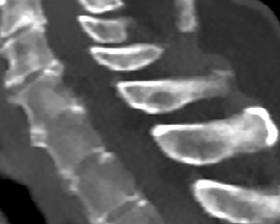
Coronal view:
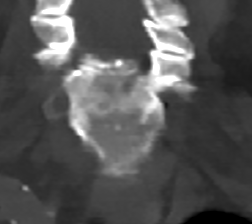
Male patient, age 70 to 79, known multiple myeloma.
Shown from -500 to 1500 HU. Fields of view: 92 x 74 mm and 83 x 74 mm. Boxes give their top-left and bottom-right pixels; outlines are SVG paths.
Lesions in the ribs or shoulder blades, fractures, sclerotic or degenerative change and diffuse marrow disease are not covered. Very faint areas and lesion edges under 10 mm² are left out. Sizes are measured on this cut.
Two enlarged CT reformats of a vertebra, sagittal then coronal, 40 keV virtual monoenergetic image; non-contrast, dual-layer spectral CT.
Cervical and thoracic spine.
Centered on C7. Neighbors in view: C4, C5, C6, T1 and T2.
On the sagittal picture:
- 4 x 3 mm osteolytic lesion, at x1=16 y1=44 x2=26 y2=56.
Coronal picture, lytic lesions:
No focal lytic lesion is marked on this image.